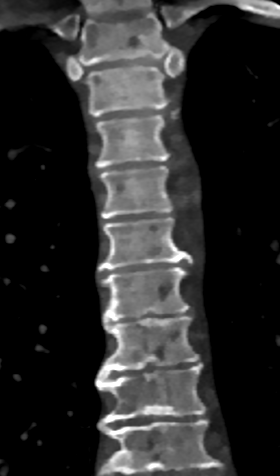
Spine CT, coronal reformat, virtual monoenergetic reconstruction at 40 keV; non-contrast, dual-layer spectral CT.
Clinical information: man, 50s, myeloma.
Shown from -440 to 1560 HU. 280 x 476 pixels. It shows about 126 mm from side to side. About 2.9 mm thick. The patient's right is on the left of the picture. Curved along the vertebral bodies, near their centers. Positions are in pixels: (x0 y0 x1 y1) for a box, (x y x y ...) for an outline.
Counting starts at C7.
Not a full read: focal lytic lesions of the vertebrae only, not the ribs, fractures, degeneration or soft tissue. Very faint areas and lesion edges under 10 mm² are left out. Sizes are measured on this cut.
The image shows C7 to T9.
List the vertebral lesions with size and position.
[{"label": "focal osteolytic lesion", "size": "11 by 5 mm", "location": "(86 24 97 47)"},
{"label": "focal osteolytic lesion", "size": "5 by 4 mm", "location": "(129 36 139 47)"},
{"label": "focal osteolytic lesion", "size": "5 by 3 mm", "location": "(117 183 124 193)"},
{"label": "focal osteolytic lesion", "size": "5 by 4 mm", "location": "(149 247 159 255)"},
{"label": "focal osteolytic lesion", "size": "9 by 5 mm", "location": "(158 282 172 299)"},
{"label": "focal osteolytic lesion", "size": "6 by 4 mm", "location": "(154 346 163 359)"},
{"label": "focal osteolytic lesion", "size": "5 by 4 mm", "location": "(169 331 178 339)"}]